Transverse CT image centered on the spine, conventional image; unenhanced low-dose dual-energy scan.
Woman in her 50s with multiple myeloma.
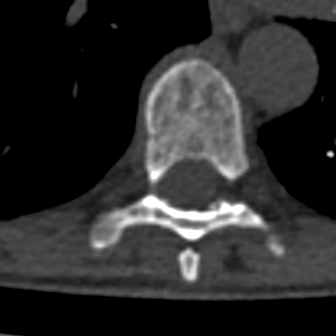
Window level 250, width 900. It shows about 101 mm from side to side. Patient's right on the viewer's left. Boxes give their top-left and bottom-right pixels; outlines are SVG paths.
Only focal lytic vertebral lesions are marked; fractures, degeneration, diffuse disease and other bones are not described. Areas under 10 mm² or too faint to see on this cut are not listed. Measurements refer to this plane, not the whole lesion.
The slice lies in the thoracic spine.
Findings:
- Focal osteolytic lesion, 10 by 4 mm, at x1=177 y1=78 x2=192 y2=109.